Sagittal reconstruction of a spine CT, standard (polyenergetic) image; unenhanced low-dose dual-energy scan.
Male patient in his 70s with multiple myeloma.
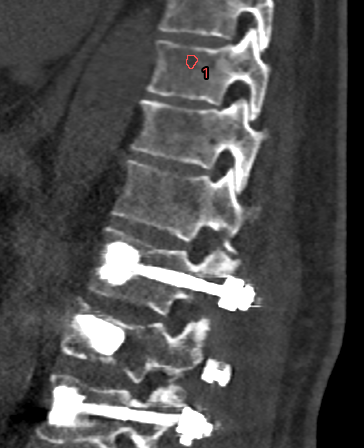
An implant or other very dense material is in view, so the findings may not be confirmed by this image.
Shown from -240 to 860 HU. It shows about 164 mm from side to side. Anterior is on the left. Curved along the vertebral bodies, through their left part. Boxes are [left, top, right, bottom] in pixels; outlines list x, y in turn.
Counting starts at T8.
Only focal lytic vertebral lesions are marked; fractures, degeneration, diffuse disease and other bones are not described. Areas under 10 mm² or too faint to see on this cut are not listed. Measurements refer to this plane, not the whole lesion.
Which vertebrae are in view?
Vertebrae in view: T8 to L2.
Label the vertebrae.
T8: [158, 0, 274, 49]
T9: [148, 30, 270, 119]
T10: [132, 99, 261, 191]
T11: [113, 160, 256, 264]
T12: [91, 229, 235, 314]
L1: [61, 301, 209, 382]
L2: [37, 374, 179, 447]
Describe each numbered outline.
1. Lytic lesion, 5 x 4 mm, at [187, 56, 196, 67].